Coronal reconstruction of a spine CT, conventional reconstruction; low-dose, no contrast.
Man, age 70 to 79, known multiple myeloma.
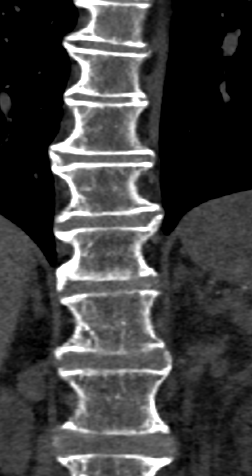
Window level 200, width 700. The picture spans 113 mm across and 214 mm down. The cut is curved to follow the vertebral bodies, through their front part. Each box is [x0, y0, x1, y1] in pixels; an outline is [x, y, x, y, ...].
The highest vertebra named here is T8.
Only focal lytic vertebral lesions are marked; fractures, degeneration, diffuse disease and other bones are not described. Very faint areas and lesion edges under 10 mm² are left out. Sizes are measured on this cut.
Levels shown: T8 to L3.
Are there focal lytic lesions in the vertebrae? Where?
1.0 x 0.5 cm osteolytic lesion, at [104, 69, 118, 85].
2.0 x 1.4 cm osteolytic lesion, at [86, 108, 118, 144].
1.8 x 0.8 cm osteolytic lesion, at [90, 234, 128, 254].